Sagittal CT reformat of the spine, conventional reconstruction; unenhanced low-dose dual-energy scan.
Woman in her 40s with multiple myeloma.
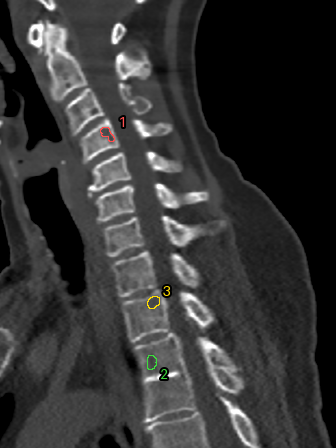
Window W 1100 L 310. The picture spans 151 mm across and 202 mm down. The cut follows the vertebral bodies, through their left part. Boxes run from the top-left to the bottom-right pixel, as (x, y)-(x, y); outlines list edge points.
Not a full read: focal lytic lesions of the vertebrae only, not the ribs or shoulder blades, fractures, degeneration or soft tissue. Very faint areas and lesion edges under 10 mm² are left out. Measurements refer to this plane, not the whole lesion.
Vertebrae in view: C1 to T5.
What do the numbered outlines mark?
1. Focal lytic lesion, 7 x 4 mm, at (101, 128)-(113, 140).
2. Focal lytic lesion, 6 x 3 mm, at (148, 356)-(155, 368).
3. Focal lytic lesion, 6 x 4 mm, at (148, 297)-(158, 307).